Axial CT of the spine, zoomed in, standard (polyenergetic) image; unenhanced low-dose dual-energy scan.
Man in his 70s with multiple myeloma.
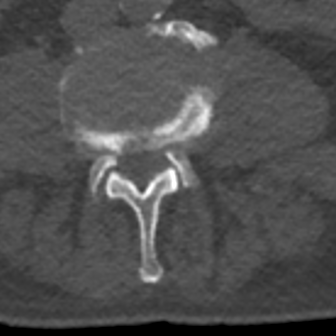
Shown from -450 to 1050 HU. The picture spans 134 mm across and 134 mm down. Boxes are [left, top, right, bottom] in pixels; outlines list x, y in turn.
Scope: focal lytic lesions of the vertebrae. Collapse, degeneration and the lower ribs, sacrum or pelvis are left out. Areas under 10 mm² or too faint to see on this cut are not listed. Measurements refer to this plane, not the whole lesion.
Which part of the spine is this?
The slice lies in the lumbar spine.
The slice cuts parts of L3 and L4.
Vertebra: [75, 87, 213, 282].
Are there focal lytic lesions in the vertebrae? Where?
No lytic lesion was outlined on this cut.